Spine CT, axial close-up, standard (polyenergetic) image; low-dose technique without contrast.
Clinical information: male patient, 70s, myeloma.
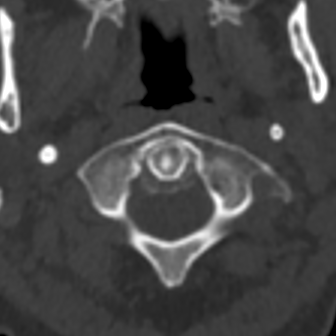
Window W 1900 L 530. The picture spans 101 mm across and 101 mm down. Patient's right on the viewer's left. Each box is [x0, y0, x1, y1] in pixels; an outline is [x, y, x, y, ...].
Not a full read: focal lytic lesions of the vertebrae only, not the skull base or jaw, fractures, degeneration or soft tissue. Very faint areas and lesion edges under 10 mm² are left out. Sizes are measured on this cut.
Levels in the slice: C1 and C2.
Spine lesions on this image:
No focal lytic lesion is marked on this image.